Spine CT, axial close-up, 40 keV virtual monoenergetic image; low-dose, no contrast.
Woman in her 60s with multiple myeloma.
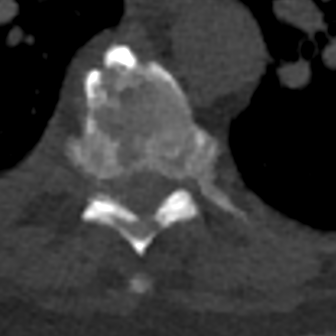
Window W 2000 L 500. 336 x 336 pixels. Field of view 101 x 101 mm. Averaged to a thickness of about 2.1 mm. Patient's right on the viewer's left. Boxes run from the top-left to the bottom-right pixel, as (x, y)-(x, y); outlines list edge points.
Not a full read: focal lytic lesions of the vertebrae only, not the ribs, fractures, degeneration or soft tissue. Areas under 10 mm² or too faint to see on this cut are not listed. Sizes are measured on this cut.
Region: thoracic spine.
Vertebra: (81, 49)-(203, 251).
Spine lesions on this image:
[{"label": "focal osteolytic lesion", "size": "0.9 x 0.5 cm", "location": "in 2 parts (size of the first), (102, 68)-(119, 96) and (120, 88)-(132, 103)"},
{"label": "focal osteolytic lesion", "size": "0.7 x 0.6 cm", "location": "(117, 146)-(138, 168)"}]